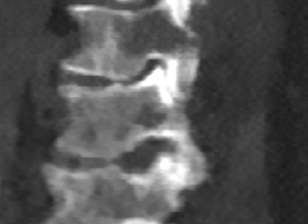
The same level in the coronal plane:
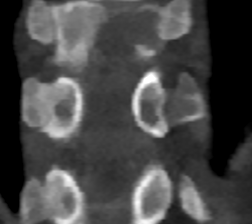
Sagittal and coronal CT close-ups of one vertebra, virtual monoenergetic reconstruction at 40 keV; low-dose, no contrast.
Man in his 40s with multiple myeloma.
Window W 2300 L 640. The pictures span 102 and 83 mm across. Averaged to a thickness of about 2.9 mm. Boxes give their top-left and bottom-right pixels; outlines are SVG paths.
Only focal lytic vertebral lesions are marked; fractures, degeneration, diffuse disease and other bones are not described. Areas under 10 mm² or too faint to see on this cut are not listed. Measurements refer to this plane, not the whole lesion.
The pictures show the thoracic spine.
The pictures are centered on T11. Also in view: T10 and T12.
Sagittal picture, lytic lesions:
| Label | Size on this cut | Position |
|---|---|---|
| lytic lesion | 1.8 x 1.4 cm | x1=120 y1=12 x2=175 y2=54 |
| lytic lesion | 0.6 x 0.5 cm | x1=114 y1=123 x2=130 y2=140 |
| lytic lesion | 1.1 x 0.7 cm | outline M145 105L154 112L165 114V118L151 127L135 123V119Z |
| lytic lesion | 0.6 x 0.4 cm | x1=113 y1=205 x2=127 y2=218 |
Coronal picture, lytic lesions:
| Finding | Size | Location |
|---|---|---|
| lytic lesion | 1.7 x 1.1 cm | outline M146 10L155 14L152 27L158 38L154 45L139 44L135 41V24L131 20L112 18L125 12Z |
| lytic lesion | 0.6 x 0.4 cm | x1=55 y1=105 x2=70 y2=118 |
| lytic lesion | 0.8 x 0.5 cm | x1=141 y1=101 x2=158 y2=124 |
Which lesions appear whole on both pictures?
Sagittal x1=120 y1=12 x2=175 y2=54 matches coronal x1=112 y1=10 x2=158 y2=45; AP 18 mm, transverse 15 mm, craniocaudal 14 mm.
The lesion at x1=134 y1=105 x2=166 y2=127 (sagittal) is the one at x1=141 y1=101 x2=158 y2=124 (coronal): 11 mm front to back, 6 mm side to side, 8 mm tall.